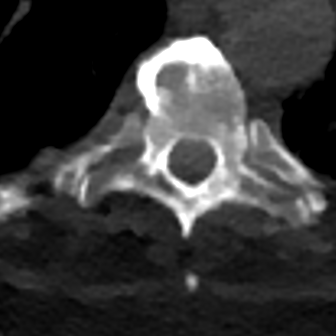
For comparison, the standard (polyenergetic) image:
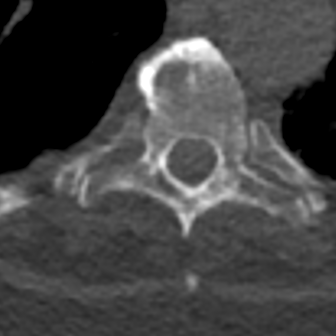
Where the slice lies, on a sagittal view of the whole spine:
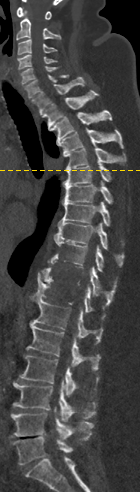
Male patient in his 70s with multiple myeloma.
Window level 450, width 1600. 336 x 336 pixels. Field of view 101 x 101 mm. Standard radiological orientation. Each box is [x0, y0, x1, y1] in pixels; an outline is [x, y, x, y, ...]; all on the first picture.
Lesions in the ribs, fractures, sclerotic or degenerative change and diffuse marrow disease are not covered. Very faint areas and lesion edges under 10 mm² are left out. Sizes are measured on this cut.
First image: axial CT slice, enlarged on the vertebra, virtual monoenergetic reconstruction at 40 keV; low-dose, no contrast.
This is T5.
The vertebra's cross-section is at [78, 38, 305, 235].
Spine lesions on this image:
| Finding | Size | Location |
|---|---|---|
| lytic lesion | 10 mm | [156, 64, 184, 86] |